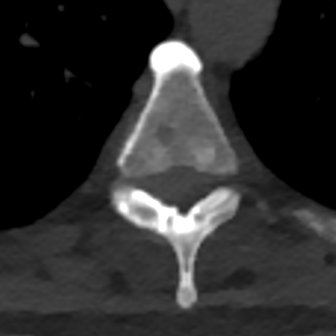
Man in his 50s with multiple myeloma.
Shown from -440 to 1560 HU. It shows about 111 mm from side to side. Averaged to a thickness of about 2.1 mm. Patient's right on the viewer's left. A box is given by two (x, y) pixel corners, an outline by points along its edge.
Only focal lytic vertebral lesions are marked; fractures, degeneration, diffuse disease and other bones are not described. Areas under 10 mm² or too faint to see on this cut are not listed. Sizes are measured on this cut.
Transverse CT image centered on the spine, 40 keV virtual monoenergetic image; low-dose technique without contrast.
Region: thoracic spine.
The vertebra's cross-section is at (120, 42)-(237, 307).
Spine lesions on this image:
7 by 5 mm osteolytic lesion, at (156, 125)-(172, 144).
Summary: one osteolytic lesion.